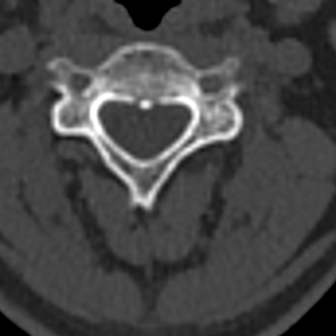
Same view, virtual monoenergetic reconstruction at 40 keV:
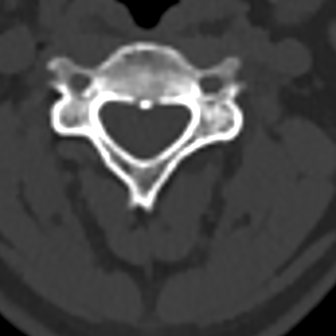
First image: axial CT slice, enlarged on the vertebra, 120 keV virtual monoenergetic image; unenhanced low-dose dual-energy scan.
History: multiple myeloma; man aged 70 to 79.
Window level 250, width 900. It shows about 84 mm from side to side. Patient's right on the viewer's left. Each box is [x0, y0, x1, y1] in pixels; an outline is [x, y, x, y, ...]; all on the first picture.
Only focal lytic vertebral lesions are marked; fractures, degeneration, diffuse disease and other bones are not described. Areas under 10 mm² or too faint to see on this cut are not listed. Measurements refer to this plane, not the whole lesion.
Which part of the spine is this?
Region: cervical spine.
The vertebra's cross-section is at [47, 42, 241, 208].
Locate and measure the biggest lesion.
No lytic lesion was outlined on this cut.